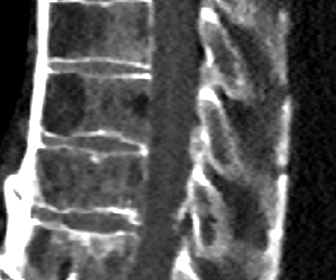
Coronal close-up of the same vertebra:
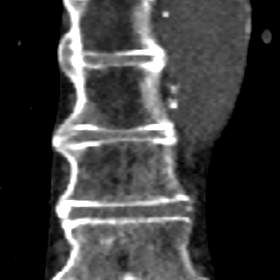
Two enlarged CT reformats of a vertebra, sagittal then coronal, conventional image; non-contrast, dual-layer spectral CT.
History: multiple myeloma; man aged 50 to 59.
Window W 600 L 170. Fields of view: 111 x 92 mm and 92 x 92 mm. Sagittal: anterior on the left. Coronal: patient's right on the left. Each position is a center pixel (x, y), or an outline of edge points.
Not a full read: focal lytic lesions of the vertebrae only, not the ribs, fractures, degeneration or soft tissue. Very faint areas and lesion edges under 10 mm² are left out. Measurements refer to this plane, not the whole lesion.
The pictures show the thoracic spine.
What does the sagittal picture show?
[{"label": "lytic lesion", "size": "21 x 18 mm", "location": "outline (58, 2) (75, 2) (92, 14) (98, 12) (103, 16) (103, 33) (97, 44) (71, 51) (66, 56) (51, 54) (48, 49) (51, 7)"},
{"label": "lytic lesion", "size": "11 x 4 mm", "location": "center (142, 23)"},
{"label": "lytic lesion", "size": "21 x 14 mm", "location": "outline (61, 73) (75, 73) (82, 79) (86, 94) (84, 114) (79, 123) (70, 127) (66, 134) (46, 130) (42, 121) (48, 82)"},
{"label": "lytic lesion", "size": "8 x 6 mm", "location": "outline (139, 94) (148, 98) (146, 115) (141, 118) (134, 113) (134, 107) (131, 104) (131, 98)"},
{"label": "lytic lesion", "size": "7 x 5 mm", "location": "center (135, 174)"},
{"label": "lytic lesion", "size": "13 x 6 mm", "location": "outline (40, 228) (49, 230) (50, 238) (47, 242) (47, 249) (41, 257) (39, 268) (35, 267) (30, 259) (30, 245)"}]
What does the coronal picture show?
[{"label": "lytic lesion", "size": "partly visible", "location": "outline (89, 0) (134, 0) (129, 19) (138, 38) (130, 49) (106, 52) (92, 45) (80, 26) (80, 20) (88, 10)"},
{"label": "lytic lesion", "size": "22 x 19 mm", "location": "outline (111, 66) (130, 66) (142, 75) (138, 80) (138, 112) (141, 116) (128, 127) (111, 124) (109, 116) (101, 112) (86, 94) (86, 78) (95, 72) (105, 73)"},
{"label": "lytic lesion", "size": "14 x 8 mm", "location": "seen as 2 separate areas, of which the first was measured, outline (114, 146) (120, 151) (116, 162) (106, 164) (97, 171) (80, 166) (80, 161) (89, 149) (96, 152) (99, 157) (104, 157) (106, 155) (104, 148) (109, 150) and center (113, 182)"},
{"label": "lytic lesion", "size": "8 x 4 mm", "location": "center (166, 238)"}]
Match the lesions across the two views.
The lesion at center (64, 103) (sagittal) is the one at center (114, 96) (coronal): 15 mm front to back, 19 mm side to side, 20 mm tall.